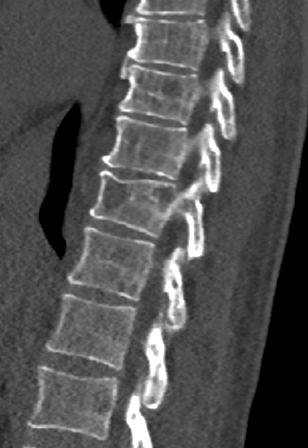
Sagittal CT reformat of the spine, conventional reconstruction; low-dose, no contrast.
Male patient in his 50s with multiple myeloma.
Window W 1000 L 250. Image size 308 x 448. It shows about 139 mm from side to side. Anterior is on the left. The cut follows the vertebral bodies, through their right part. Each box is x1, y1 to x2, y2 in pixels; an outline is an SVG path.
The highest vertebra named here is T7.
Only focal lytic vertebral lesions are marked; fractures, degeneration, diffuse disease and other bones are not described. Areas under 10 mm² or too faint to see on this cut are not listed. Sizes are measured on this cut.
Levels shown: T7 to L2.
Recorded lesions:
| Label | Size on this cut | Position |
|---|---|---|
| focal lytic lesion | 4 x 3 mm | x1=149 y1=33 x2=156 y2=41 |
| focal lytic lesion | 8 x 7 mm | x1=162 y1=81 x2=178 y2=97 |
| focal lytic lesion | 11 x 4 mm | x1=128 y1=129 x2=137 y2=152 |
| focal lytic lesion | 15 x 11 mm | outline M108 179L125 184L127 194L117 207L105 211L103 192Z |
| focal lytic lesion | 7 x 5 mm | x1=112 y1=247 x2=126 y2=259 |
| focal lytic lesion | 9 x 5 mm | x1=117 y1=284 x2=136 y2=295 |